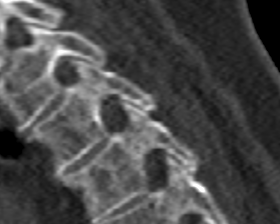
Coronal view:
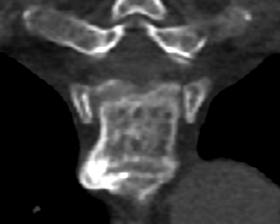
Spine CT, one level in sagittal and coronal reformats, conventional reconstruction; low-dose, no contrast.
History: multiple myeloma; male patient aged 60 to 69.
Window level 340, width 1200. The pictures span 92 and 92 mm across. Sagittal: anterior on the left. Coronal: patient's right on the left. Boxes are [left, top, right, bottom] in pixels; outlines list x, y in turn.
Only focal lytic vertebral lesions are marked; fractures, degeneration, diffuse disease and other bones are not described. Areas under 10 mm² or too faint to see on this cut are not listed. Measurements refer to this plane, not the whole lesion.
Region: thoracic spine.
The pictures are centered on T3. Also in view: T1, T2, T4 and T5.
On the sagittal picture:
Focal osteolytic lesion, 6 mm, at [16, 100, 30, 114].
Focal osteolytic lesion, 8 mm, at [66, 129, 82, 147].
Focal osteolytic lesion, 10 mm, at [90, 170, 109, 197].
Focal osteolytic lesion, 6 mm, at [128, 175, 139, 191].
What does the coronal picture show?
- Focal osteolytic lesion, 6 mm, at [154, 140, 166, 155].
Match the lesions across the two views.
Sagittal [66, 129, 82, 147] matches coronal [154, 140, 166, 155].